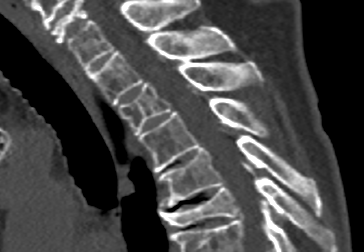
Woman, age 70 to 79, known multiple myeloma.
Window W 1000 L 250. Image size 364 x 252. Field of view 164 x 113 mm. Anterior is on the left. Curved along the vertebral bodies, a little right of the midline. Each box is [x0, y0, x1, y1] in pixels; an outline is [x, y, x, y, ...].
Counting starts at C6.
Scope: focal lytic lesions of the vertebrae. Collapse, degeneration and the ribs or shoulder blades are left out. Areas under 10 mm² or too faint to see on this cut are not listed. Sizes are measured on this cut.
Spine CT, sagittal reformat, conventional image; low-dose technique without contrast.
The image shows C6 to T7.
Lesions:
Lytic lesion, partly visible, at [40, 0, 56, 13]. Lytic lesion, 7 mm, at [78, 47, 87, 60]. Lytic lesion, 7 mm, at [110, 78, 121, 90]. Lytic lesion, 10 mm, at [123, 107, 141, 125]. 15 mm lytic lesion, outline [164, 129, 167, 130, 169, 137, 174, 142, 174, 149, 171, 152, 164, 150, 163, 154, 165, 159, 160, 162, 157, 151, 150, 143, 147, 143, 144, 138, 148, 137, 152, 139, 153, 134, 158, 135]. 6 mm lytic lesion, at [182, 172, 193, 184]. Lytic lesion, 5 mm, seen as 2 separate areas, of which the first was measured, [210, 238, 217, 249] and [188, 241, 195, 248].
In all, seven lytic lesions on this image.